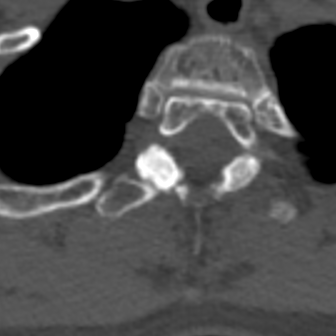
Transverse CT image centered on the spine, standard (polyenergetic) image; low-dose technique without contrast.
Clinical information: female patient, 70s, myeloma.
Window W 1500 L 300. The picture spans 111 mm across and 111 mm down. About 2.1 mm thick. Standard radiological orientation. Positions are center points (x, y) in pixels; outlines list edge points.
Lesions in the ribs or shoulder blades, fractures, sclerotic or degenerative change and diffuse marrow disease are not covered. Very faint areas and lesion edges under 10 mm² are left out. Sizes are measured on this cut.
Region: thoracic spine.
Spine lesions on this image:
[{"label": "lytic lesion", "size": "7 x 5 mm", "location": "center (186, 63)"},
{"label": "lytic lesion", "size": "11 x 4 mm", "location": "outline (231, 47) (239, 50) (246, 59) (251, 60) (254, 65) (253, 73) (238, 65) (237, 60) (230, 55)"},
{"label": "lytic lesion", "size": "6 x 3 mm", "location": "center (234, 119)"}]